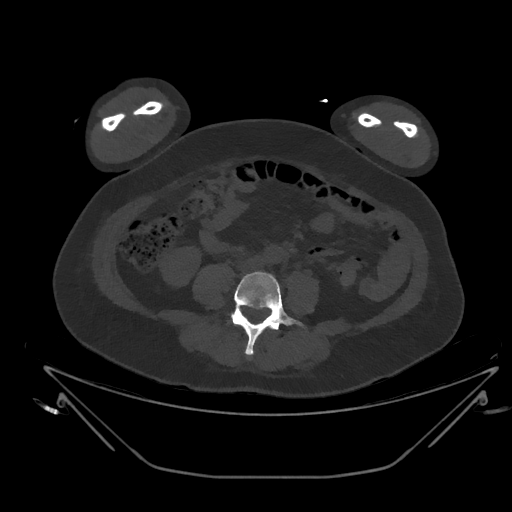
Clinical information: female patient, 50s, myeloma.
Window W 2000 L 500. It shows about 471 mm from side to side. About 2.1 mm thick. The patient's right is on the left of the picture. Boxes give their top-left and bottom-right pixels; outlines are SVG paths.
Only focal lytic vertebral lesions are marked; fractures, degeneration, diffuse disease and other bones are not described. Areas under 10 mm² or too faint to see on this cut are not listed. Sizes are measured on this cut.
Axial CT slice of the trunk, 40 keV virtual monoenergetic image; unenhanced low-dose dual-energy scan.
Region: lumbar spine.
The slice passes through L4.
The vertebra's cross-section is at x1=231 y1=272 x2=295 y2=354.
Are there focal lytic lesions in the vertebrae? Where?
No focal lytic lesion is marked on this image.